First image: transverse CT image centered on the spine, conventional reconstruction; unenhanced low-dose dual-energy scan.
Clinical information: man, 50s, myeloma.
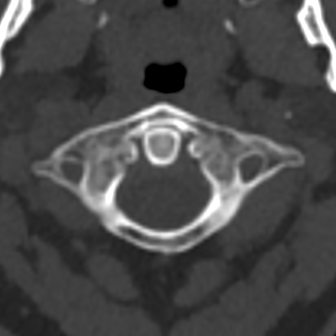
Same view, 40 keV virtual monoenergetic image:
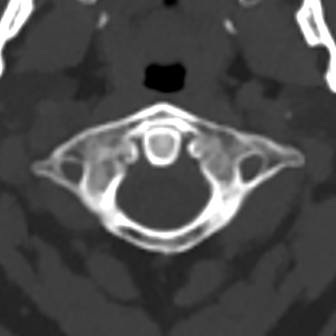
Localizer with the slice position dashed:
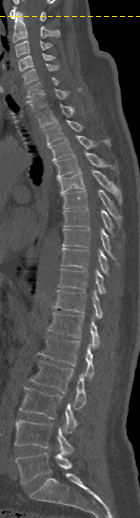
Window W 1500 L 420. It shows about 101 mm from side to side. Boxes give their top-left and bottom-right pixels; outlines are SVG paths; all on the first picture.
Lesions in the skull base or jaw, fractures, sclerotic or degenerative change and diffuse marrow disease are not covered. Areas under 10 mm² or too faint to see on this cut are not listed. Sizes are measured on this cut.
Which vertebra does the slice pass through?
The slice cuts parts of C1 and C2.
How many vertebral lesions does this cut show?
No lytic lesion is recorded on this cut.